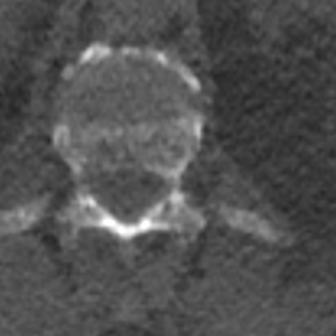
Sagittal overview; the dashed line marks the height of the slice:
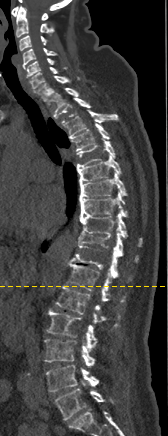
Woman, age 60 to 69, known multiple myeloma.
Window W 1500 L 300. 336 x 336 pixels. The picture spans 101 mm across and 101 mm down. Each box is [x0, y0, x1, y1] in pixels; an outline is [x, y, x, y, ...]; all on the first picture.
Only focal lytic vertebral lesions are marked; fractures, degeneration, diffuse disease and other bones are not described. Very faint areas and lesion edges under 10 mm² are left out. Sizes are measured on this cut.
First image: axial CT slice, enlarged on the vertebra, standard (polyenergetic) image; non-contrast, dual-layer spectral CT.
The slice cuts parts of T12 and L1.
The vertebra's cross-section is at [54, 113, 205, 245].
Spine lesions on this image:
No lytic lesion is recorded on this cut.